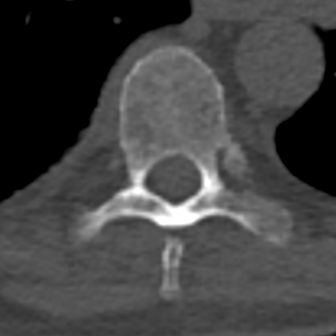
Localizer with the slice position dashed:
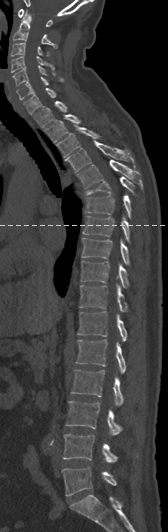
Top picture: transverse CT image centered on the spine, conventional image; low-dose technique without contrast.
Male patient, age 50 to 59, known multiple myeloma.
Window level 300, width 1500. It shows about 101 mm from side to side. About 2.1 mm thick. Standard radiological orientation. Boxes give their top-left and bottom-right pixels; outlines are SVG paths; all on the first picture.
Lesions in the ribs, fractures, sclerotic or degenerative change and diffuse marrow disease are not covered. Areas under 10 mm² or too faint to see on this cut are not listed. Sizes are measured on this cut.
Levels in the slice: T7 and T8.
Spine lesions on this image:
12 mm focal osteolytic lesion, at x1=130 y1=105 x2=152 y2=143.
Total: one focal osteolytic lesion.